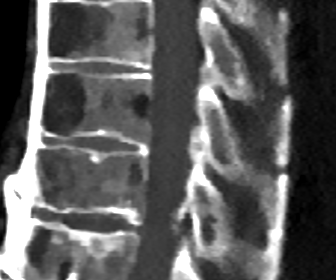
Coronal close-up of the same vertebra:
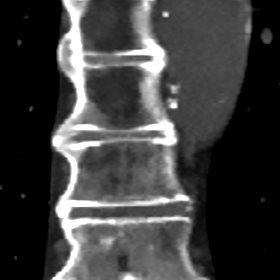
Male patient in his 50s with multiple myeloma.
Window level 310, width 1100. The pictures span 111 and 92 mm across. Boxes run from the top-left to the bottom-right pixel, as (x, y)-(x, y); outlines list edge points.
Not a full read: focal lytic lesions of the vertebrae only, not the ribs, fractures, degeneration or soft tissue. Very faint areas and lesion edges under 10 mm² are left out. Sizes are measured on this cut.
Spine CT, one level in sagittal and coronal reformats, monoenergetic 40 keV image; low-dose, no contrast.
The pictures show the thoracic spine.
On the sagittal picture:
[{"label": "focal lytic lesion", "size": "21 x 18 mm", "location": "outline (58, 2) (75, 2) (92, 14) (98, 12) (103, 16) (103, 33) (97, 44) (71, 51) (66, 56) (51, 54) (48, 49) (51, 7)"},
{"label": "focal lytic lesion", "size": "11 x 4 mm", "location": "(137, 8)-(148, 39)"},
{"label": "focal lytic lesion", "size": "21 x 14 mm", "location": "(42, 73)-(86, 134)"},
{"label": "focal lytic lesion", "size": "8 x 6 mm", "location": "(131, 94)-(148, 118)"},
{"label": "focal lytic lesion", "size": "7 x 5 mm", "location": "(128, 164)-(142, 185)"},
{"label": "focal lytic lesion", "size": "13 x 6 mm", "location": "(30, 228)-(50, 268)"}]
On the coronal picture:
[{"label": "focal lytic lesion", "size": "partly shown", "location": "outline (89, 0) (134, 0) (129, 19) (138, 38) (130, 49) (106, 52) (92, 45) (80, 26) (80, 20) (88, 10)"},
{"label": "focal lytic lesion", "size": "22 x 19 mm", "location": "outline (111, 66) (130, 66) (142, 75) (138, 80) (138, 112) (141, 116) (128, 127) (111, 124) (109, 116) (101, 112) (86, 94) (86, 78) (95, 72) (105, 73)"},
{"label": "focal lytic lesion", "size": "14 x 8 mm", "location": "in 2 parts (size of the first), (80, 146)-(120, 171) and (109, 176)-(117, 189)"},
{"label": "focal lytic lesion", "size": "8 x 4 mm", "location": "(159, 228)-(173, 249)"}]
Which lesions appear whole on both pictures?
Sagittal (42, 73)-(86, 134) matches coronal (86, 66)-(142, 127); AP 15 mm, transverse 19 mm, craniocaudal 20 mm.